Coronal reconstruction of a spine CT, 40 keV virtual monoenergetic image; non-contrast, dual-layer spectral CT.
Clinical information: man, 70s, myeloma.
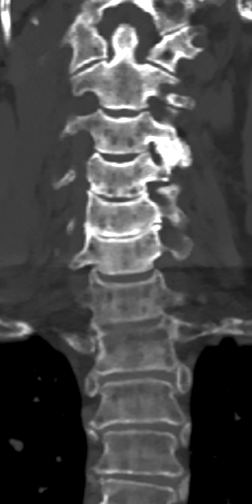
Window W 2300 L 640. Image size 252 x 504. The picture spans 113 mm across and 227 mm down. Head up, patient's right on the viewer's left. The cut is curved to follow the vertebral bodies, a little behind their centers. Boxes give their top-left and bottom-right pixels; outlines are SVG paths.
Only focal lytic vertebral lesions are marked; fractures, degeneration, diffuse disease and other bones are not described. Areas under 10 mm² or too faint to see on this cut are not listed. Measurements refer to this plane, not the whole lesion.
Levels shown: C1 to T4.
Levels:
C1: x1=69 y1=15 x2=202 y2=71; C2: x1=71 y1=23 x2=194 y2=108; C3: x1=64 y1=109 x2=189 y2=153; C4: x1=56 y1=145 x2=192 y2=197; C5: x1=67 y1=188 x2=185 y2=236; C6: x1=69 y1=225 x2=192 y2=274; C7: x1=84 y1=269 x2=183 y2=324; T1: x1=93 y1=317 x2=179 y2=374; T2: x1=91 y1=379 x2=183 y2=428; T3: x1=95 y1=431 x2=182 y2=476; T4: x1=99 y1=479 x2=176 y2=503
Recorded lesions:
0.6 x 0.2 cm focal osteolytic lesion, at x1=89 y1=121 x2=101 y2=126. 0.6 x 0.3 cm focal osteolytic lesion, at x1=134 y1=240 x2=140 y2=252. Focal osteolytic lesion, 0.9 x 0.5 cm, at x1=149 y1=329 x2=168 y2=340.
Total: three focal osteolytic lesions. Largest: 0.9 x 0.5 cm.